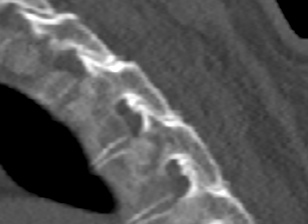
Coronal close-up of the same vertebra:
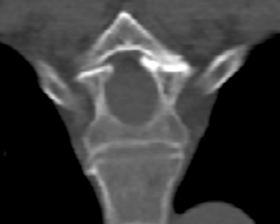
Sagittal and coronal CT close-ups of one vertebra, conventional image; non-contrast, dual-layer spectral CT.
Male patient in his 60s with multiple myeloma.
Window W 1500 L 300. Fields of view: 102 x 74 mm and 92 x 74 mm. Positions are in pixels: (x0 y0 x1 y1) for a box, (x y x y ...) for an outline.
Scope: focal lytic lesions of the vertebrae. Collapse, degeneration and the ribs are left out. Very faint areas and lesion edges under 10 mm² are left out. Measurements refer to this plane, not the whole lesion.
The pictures show the thoracic spine.
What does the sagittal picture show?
10 x 7 mm focal osteolytic lesion, outline (109 118 118 122 122 133 104 146 97 140 97 136 101 129 109 126 107 122).
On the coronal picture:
8 x 4 mm focal osteolytic lesion, at (167 117 183 140).
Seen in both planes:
Sagittal (97 118 122 146) matches coronal (167 117 183 140).